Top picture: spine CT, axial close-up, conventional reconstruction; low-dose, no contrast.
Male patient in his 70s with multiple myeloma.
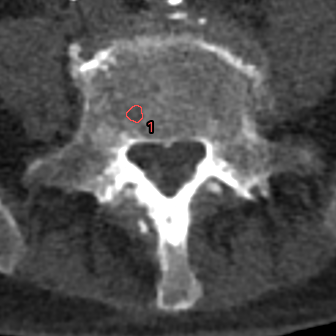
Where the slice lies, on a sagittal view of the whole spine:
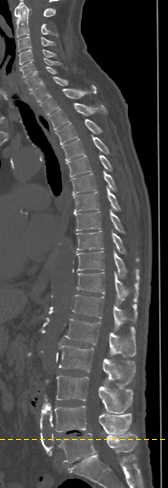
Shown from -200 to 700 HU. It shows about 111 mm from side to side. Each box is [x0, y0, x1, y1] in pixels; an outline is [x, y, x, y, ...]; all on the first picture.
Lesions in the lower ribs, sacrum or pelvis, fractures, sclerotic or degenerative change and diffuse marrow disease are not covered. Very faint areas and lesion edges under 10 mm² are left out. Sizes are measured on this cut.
This is L5.
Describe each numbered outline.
1. 5 mm osteolytic lesion, at [127, 106, 141, 121].